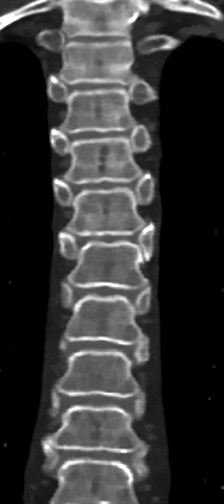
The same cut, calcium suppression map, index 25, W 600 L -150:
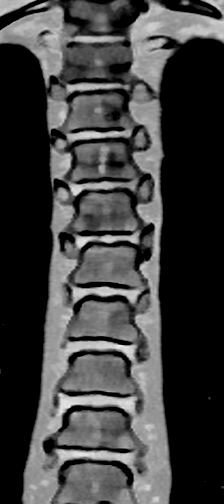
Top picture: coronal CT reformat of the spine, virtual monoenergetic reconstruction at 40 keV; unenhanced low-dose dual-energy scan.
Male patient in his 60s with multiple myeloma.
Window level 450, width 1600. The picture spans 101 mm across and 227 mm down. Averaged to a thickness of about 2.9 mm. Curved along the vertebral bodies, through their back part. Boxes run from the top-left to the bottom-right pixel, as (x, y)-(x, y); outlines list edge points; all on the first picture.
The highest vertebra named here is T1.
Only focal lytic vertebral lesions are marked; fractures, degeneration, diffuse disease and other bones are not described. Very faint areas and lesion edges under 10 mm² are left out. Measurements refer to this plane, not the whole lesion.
The image shows T1 to T10.
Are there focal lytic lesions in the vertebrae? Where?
| Finding | Size | Location |
|---|---|---|
| lytic lesion | 11 mm | (99, 147)-(108, 171) |
| lytic lesion | 10 mm | (101, 262)-(114, 281) |
| lytic lesion | 12 mm | (88, 413)-(101, 438) |